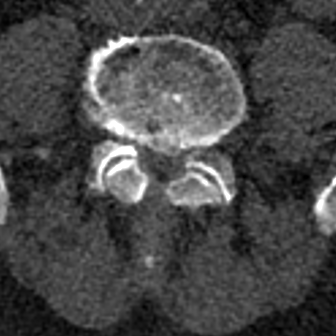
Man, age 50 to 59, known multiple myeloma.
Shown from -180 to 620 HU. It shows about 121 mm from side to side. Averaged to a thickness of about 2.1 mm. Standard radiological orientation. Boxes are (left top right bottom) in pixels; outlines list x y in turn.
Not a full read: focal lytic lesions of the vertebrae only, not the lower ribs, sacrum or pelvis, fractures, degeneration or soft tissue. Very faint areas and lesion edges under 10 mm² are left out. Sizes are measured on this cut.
Axial CT of the spine, zoomed in, conventional image; low-dose, no contrast.
Lumbar spine.
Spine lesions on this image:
| Label | Size on this cut | Position |
|---|---|---|
| lytic lesion | 15 x 7 mm | outline (132 46 138 48 139 51 127 58 125 68 111 78 110 68 105 60 116 51 128 50) |
| lytic lesion | 7 x 4 mm | (197 57 212 71) |